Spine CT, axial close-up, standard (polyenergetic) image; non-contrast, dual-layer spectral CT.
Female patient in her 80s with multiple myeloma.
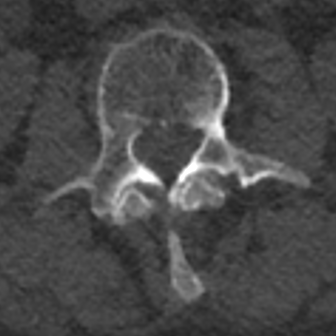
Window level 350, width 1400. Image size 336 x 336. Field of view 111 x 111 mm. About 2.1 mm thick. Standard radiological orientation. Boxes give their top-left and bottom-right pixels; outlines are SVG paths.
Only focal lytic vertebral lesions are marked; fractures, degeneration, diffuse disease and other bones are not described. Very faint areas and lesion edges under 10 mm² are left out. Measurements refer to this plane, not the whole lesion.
Lumbar spine.
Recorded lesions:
7 x 5 mm focal lytic lesion, at x1=154 y1=35 x2=175 y2=51. 12 x 7 mm focal lytic lesion, at x1=176 y1=42 x2=197 y2=79.
Total: two focal lytic lesions. Largest: 12 x 7 mm.